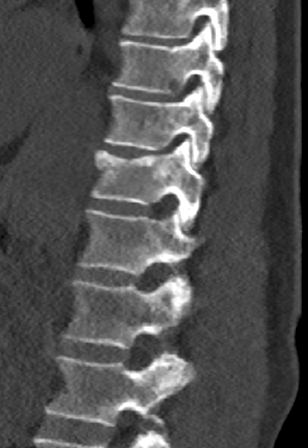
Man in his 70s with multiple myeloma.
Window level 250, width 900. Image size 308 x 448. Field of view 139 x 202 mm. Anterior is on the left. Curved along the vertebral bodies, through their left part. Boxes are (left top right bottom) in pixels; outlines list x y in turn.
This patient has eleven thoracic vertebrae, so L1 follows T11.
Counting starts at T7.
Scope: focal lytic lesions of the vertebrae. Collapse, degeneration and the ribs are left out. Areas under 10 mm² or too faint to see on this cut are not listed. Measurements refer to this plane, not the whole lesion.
Spine CT, sagittal reformat, virtual monoenergetic reconstruction at 80 keV; low-dose, no contrast.
Vertebrae in view: T7 to L3.
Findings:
4 x 4 mm osteolytic lesion, at (168 80 176 89).